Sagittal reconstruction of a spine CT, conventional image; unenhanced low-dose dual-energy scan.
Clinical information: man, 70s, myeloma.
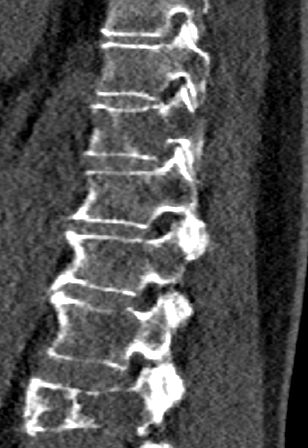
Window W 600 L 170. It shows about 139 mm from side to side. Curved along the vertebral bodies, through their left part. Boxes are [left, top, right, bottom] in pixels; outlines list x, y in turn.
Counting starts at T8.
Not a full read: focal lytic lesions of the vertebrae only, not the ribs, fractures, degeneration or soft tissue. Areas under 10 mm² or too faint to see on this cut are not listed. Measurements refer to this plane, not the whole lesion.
The image shows T8 to L2.
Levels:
T8: [101, 0, 209, 38]; T9: [97, 24, 209, 106]; T10: [86, 87, 202, 170]; T11: [72, 147, 202, 240]; T12: [51, 222, 209, 320]; L1: [47, 293, 182, 403]; L2: [25, 368, 167, 434]
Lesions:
23 x 10 mm focal osteolytic lesion, outline [124, 10, 134, 13, 135, 18, 161, 22, 153, 27, 151, 31, 122, 31, 120, 29, 112, 28, 111, 26, 117, 16]. Focal osteolytic lesion, 42 x 22 mm, outline [180, 107, 184, 107, 189, 116, 187, 133, 168, 136, 163, 141, 161, 155, 141, 153, 132, 146, 126, 134, 115, 143, 113, 149, 106, 148, 103, 142, 105, 134, 99, 125, 99, 109, 107, 112, 115, 127, 121, 113, 152, 109, 167, 120]. 10 x 8 mm focal osteolytic lesion, at [164, 179, 182, 200]. Focal osteolytic lesion, 10 x 4 mm, at [112, 257, 133, 266]. Focal osteolytic lesion, 20 x 17 mm, outline [113, 312, 119, 312, 123, 315, 124, 324, 126, 326, 136, 326, 137, 330, 133, 334, 124, 335, 122, 341, 119, 343, 111, 342, 109, 344, 109, 352, 104, 354, 101, 351, 103, 340, 101, 338, 101, 320, 99, 315, 111, 315]. Focal osteolytic lesion, 23 x 18 mm, seen as 2 separate areas, of which the first was measured, outline [119, 390, 127, 393, 128, 398, 117, 412, 113, 428, 99, 429, 94, 417, 82, 412, 77, 397, 81, 392, 95, 397, 102, 393] and outline [41, 389, 58, 390, 63, 397, 70, 402, 64, 410, 65, 416, 57, 425, 51, 427, 45, 426, 40, 419, 45, 412, 55, 408, 51, 405, 49, 398, 42, 395, 40, 392].
In all, six focal osteolytic lesions on this image. The largest measures 42 x 22 mm.